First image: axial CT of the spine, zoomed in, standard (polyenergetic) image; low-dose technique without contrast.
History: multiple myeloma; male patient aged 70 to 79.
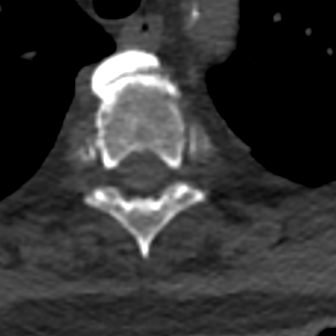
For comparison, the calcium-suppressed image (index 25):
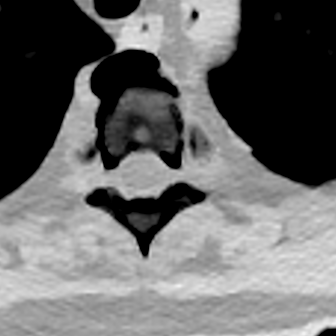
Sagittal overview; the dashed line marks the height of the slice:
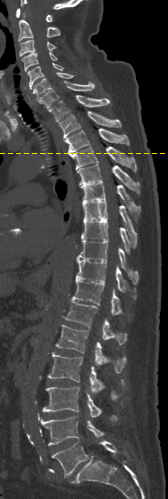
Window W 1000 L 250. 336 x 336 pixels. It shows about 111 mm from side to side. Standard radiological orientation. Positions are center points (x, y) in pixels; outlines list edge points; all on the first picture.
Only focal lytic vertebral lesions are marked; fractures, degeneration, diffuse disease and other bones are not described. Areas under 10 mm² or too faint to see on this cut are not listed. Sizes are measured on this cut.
Level: T4.
Lesions:
No lytic lesion was outlined on this cut.